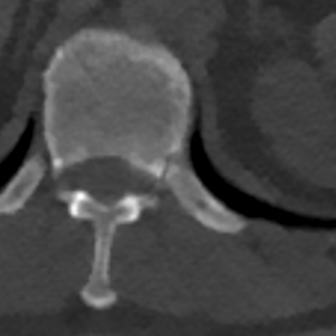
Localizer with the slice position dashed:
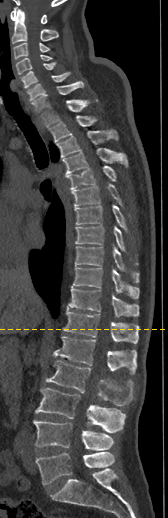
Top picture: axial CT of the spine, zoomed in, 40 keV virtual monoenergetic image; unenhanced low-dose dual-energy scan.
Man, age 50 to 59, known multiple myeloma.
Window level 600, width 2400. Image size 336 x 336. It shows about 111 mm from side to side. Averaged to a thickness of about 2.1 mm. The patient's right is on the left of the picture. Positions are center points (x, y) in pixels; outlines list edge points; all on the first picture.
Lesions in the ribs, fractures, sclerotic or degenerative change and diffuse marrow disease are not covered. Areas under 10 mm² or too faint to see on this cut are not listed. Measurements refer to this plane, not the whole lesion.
Level: T12.
Findings:
No lytic lesion was outlined on this cut.